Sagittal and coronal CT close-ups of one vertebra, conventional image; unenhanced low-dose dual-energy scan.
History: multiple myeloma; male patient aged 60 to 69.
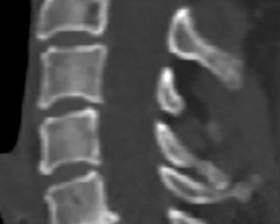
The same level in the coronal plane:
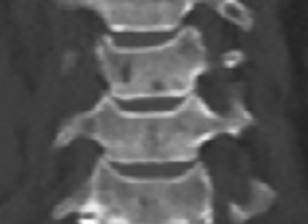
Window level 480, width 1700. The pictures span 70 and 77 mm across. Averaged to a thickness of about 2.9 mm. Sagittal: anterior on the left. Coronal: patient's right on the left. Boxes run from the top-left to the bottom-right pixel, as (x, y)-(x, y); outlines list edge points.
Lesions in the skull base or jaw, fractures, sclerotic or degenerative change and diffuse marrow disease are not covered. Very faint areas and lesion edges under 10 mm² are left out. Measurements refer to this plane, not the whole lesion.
The pictures show the cervical spine.
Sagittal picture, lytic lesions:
No focal lytic lesion is marked on this image.
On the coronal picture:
No lytic lesion is recorded on this cut.